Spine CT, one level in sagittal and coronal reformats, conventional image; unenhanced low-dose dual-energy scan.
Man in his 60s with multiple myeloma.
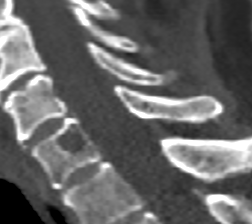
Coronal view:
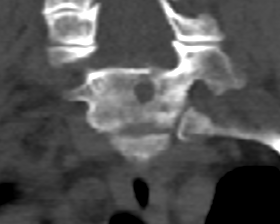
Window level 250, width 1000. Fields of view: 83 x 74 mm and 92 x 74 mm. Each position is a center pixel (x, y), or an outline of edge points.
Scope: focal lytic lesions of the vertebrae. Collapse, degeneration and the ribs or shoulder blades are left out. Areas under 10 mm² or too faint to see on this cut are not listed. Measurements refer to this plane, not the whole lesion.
Cervical and thoracic spine.
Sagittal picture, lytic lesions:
Focal lytic lesion, 6 x 4 mm, at center (58, 176). Focal lytic lesion, 9 x 8 mm, at center (71, 139).
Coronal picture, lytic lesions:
Focal lytic lesion, 9 x 7 mm, at center (144, 89).
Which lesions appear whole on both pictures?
The lesion at center (71, 139) (sagittal) is the one at center (144, 89) (coronal).